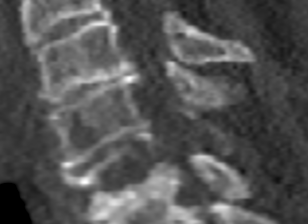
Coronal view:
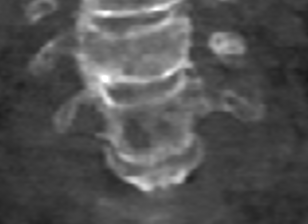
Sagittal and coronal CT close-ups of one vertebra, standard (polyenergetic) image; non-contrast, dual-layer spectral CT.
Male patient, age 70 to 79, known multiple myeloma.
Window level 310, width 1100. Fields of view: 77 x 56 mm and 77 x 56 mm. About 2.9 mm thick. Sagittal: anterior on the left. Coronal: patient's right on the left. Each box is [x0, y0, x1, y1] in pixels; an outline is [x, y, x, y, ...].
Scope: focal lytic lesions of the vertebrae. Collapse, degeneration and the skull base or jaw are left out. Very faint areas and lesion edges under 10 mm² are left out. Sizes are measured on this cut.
The pictures show the cervical spine.
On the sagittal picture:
Osteolytic lesion, 9 by 7 mm, at [69, 113, 95, 149].
Osteolytic lesion, 15 by 8 mm, outline [134, 141, 146, 145, 154, 157, 153, 166, 141, 180, 106, 190, 101, 178, 107, 171, 119, 169, 125, 156, 134, 154]; mean about 40 HU.
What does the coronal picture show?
- Osteolytic lesion, 9 by 6 mm, at [123, 114, 149, 148]; mean about 60 HU.
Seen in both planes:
Sagittal [69, 113, 95, 149] matches coronal [123, 114, 149, 148].